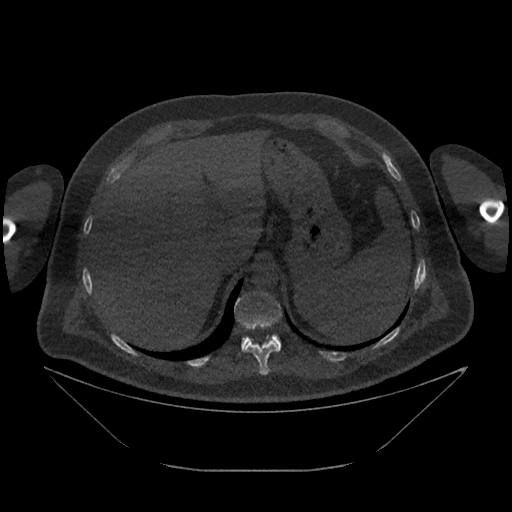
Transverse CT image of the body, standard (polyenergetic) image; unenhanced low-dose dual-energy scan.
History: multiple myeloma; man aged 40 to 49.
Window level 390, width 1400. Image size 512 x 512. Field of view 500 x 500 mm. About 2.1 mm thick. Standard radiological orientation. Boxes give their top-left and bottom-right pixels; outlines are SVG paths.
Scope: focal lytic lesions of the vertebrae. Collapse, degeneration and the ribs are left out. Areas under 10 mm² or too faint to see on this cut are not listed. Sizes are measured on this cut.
Region: thoracic spine.
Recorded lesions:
No focal lytic lesion is marked on this image.